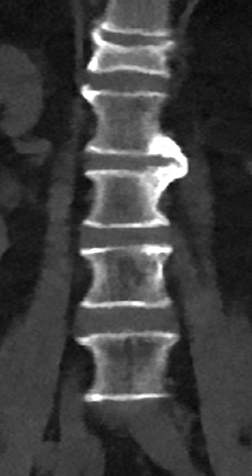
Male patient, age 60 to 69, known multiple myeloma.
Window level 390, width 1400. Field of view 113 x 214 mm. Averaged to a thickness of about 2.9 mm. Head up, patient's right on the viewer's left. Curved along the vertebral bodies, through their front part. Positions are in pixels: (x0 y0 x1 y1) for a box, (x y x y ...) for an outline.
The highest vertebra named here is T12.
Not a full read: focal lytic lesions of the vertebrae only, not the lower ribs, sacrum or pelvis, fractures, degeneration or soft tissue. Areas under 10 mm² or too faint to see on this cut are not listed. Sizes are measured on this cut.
Spine CT, coronal reformat, virtual monoenergetic reconstruction at 40 keV; low-dose technique without contrast.
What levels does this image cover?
Levels shown: T12 to L5.
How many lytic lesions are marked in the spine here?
No lytic lesion was outlined on this cut.